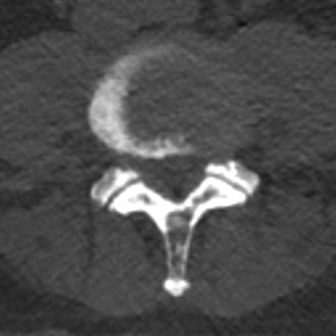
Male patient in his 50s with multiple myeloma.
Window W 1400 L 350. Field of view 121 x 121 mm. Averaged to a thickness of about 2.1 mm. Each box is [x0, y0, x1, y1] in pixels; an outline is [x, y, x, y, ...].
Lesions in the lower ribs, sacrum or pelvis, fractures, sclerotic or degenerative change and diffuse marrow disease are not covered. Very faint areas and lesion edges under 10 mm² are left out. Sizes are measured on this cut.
Axial CT slice, enlarged on the vertebra, conventional image; low-dose, no contrast.
The slice lies in the lumbar spine.
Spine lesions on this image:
| Label | Size on this cut | Position |
|---|---|---|
| focal osteolytic lesion | 0.6 x 0.4 cm | [171, 230, 186, 242] |